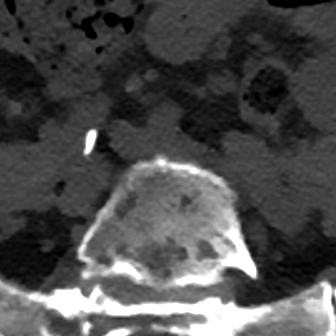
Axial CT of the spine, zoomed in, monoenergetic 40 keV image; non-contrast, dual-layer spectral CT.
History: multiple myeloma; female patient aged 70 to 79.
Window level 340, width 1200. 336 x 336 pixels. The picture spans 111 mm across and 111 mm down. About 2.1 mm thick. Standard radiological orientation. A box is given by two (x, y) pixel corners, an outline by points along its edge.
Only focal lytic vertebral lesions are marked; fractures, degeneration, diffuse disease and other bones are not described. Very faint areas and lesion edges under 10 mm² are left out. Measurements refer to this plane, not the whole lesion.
Lumbar spine.
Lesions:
[{"label": "focal lytic lesion", "size": "9 x 3 mm", "location": "(119, 193)-(135, 216)"},
{"label": "focal lytic lesion", "size": "7 x 5 mm", "location": "(198, 242)-(217, 258)"}]